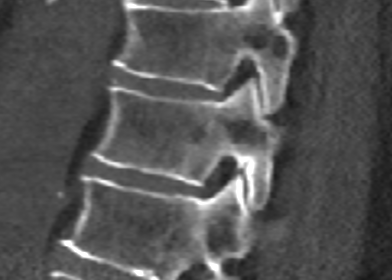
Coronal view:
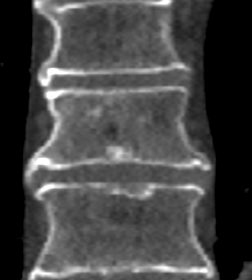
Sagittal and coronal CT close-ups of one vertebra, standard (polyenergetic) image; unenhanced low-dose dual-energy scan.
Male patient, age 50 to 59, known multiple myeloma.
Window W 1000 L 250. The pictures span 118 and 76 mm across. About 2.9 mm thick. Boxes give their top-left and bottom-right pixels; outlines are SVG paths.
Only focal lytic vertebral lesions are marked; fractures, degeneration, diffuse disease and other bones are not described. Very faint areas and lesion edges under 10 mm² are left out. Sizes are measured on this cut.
The pictures show the thoracic spine.
The pictures are centered on T11. Neighbors in view: T10 and T12.
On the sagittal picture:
- Osteolytic lesion, 10 x 5 mm, outline M133 109L138 111L136 117L139 122L155 126V131L150 137L142 136L125 119Z.
- Osteolytic lesion, 5 x 4 mm, at x1=188 y1=126 x2=204 y2=141.
- Osteolytic lesion, 10 x 7 mm, outline M223 222L230 224L233 242L214 250L208 244V234L213 228H219Z; about 0 HU inside.
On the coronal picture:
- Osteolytic lesion, 11 x 6 mm, outline M103 10L108 18L100 28L92 27L88 31L73 28L74 17L77 14L91 20Z; about -10 HU inside.
- Osteolytic lesion, 7 x 5 mm, at x1=151 y1=102 x2=168 y2=123.
- Osteolytic lesion, 10 x 4 mm, outline M110 207H125L130 216L138 217L140 221H113L109 216Z.
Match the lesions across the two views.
Sagittal x1=125 y1=109 x2=155 y2=137 matches coronal x1=151 y1=102 x2=168 y2=123; AP 9 mm, transverse 5 mm, craniocaudal 8 mm.